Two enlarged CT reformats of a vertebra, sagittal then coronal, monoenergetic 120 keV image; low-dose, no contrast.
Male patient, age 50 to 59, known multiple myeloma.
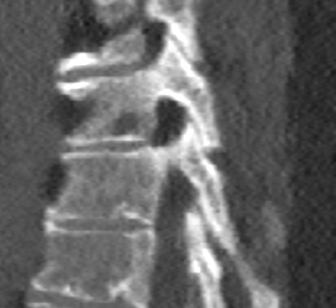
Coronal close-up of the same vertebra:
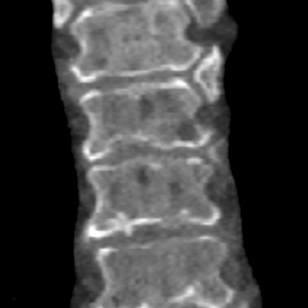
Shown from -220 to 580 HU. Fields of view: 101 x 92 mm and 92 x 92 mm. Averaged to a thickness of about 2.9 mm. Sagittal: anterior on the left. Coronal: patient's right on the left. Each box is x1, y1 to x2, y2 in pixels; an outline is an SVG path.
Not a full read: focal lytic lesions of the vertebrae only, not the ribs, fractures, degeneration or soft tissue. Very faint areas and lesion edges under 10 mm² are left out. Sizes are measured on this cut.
The pictures show the thoracic spine.
The pictures are centered on T6. Neighbors in view: T5, T7 and T8.
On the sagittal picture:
- 9 mm focal osteolytic lesion, at x1=112 y1=113 x2=137 y2=135.
- 6 mm focal osteolytic lesion, at x1=98 y1=196 x2=111 y2=213.
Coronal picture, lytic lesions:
7 mm focal osteolytic lesion, at x1=177 y1=119 x2=196 y2=140.
5 mm focal osteolytic lesion, at x1=109 y1=181 x2=121 y2=198.
5 mm focal osteolytic lesion, at x1=170 y1=183 x2=181 y2=196.
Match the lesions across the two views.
The lesion at x1=112 y1=113 x2=137 y2=135 (sagittal) is the one at x1=177 y1=119 x2=196 y2=140 (coronal): 8 mm front to back, 6 mm side to side, 7 mm tall.